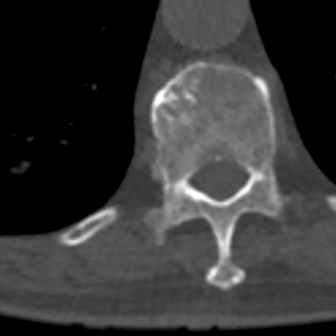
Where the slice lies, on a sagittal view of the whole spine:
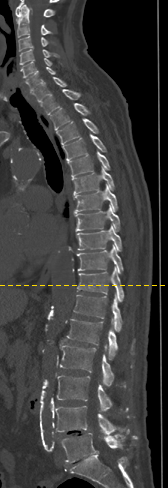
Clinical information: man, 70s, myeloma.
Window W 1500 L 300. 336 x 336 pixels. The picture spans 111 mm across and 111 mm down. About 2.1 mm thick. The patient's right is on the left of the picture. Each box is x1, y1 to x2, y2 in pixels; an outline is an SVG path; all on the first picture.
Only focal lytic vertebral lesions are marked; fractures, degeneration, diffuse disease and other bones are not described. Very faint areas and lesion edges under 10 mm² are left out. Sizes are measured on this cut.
Top picture: transverse CT image centered on the spine, conventional image; non-contrast, dual-layer spectral CT.
The slice passes through T11.
Spine lesions on this image:
[{"label": "osteolytic lesion", "size": "6 x 3 mm", "location": "x1=225 y1=101 x2=242 y2=110"}]